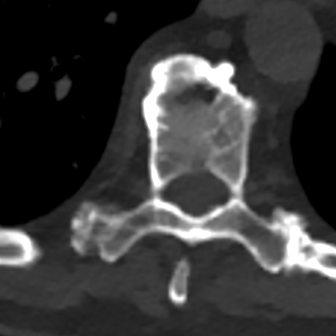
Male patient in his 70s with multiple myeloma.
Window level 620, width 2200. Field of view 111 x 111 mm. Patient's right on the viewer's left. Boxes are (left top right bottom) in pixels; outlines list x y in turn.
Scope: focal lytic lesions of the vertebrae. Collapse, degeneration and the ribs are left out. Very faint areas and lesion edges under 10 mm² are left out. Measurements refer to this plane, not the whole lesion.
Spine CT, axial close-up, monoenergetic 40 keV image; low-dose technique without contrast.
Thoracic spine.
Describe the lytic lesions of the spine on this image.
- Focal osteolytic lesion, 14 by 7 mm, at (175 84 215 104).